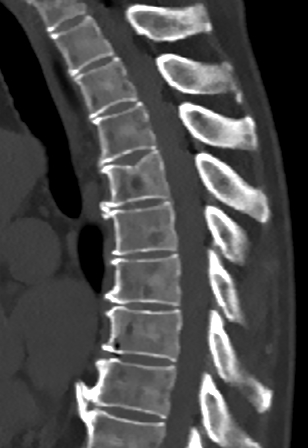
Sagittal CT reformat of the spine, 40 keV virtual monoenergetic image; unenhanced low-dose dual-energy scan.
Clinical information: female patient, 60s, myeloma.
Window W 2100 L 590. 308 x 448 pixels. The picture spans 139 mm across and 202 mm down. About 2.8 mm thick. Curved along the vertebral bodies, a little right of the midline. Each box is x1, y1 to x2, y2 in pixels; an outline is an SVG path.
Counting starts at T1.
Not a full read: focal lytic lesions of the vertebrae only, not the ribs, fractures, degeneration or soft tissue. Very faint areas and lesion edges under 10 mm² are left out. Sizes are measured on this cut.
Vertebrae in view: T1 to T10.
Vertebrae:
T1: x1=29 y1=0 x2=86 y2=31
T2: x1=52 y1=6 x2=211 y2=74
T3: x1=75 y1=55 x2=240 y2=117
T4: x1=94 y1=103 x2=257 y2=162
T5: x1=100 y1=150 x2=269 y2=222
T6: x1=104 y1=201 x2=244 y2=259
T7: x1=106 y1=250 x2=241 y2=321
T8: x1=102 y1=306 x2=271 y2=410
T9: x1=79 y1=358 x2=261 y2=447
T10: x1=77 y1=385 x2=202 y2=447
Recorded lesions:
- Osteolytic lesion, 7 x 5 mm, at x1=131 y1=177 x2=142 y2=191.
- Osteolytic lesion, 7 x 5 mm, at x1=148 y1=232 x2=161 y2=243.
- Osteolytic lesion, 11 x 4 mm, at x1=121 y1=268 x2=132 y2=290.
- Osteolytic lesion, 8 x 3 mm, at x1=127 y1=318 x2=136 y2=334.